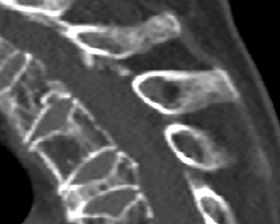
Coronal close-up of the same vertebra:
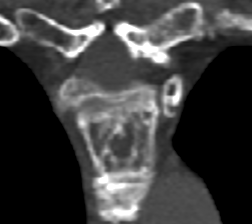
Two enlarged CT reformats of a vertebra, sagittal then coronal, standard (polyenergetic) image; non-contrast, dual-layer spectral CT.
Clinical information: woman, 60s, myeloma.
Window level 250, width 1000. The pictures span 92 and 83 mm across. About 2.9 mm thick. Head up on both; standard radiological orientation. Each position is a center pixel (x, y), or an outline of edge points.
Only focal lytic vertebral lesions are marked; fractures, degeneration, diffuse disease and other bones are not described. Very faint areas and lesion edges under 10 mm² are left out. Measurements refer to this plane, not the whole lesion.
Region: thoracic spine.
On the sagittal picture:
- 13 x 10 mm osteolytic lesion, outline (33, 68) (39, 69) (45, 76) (48, 89) (42, 94) (37, 104) (35, 103) (37, 91) (35, 86) (23, 84) (21, 86) (28, 99) (26, 107) (17, 101) (12, 92) (21, 78) (32, 76) (29, 70); about 30 HU inside.
- 15 x 11 mm osteolytic lesion, in 3 parts (size of the first), center (62, 155), center (99, 137) and center (85, 122); about 0 HU inside.
- 5 x 4 mm osteolytic lesion, at center (170, 91).
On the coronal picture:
- 20 x 15 mm osteolytic lesion, in 2 parts (size of the first), outline (91, 123) (98, 125) (99, 138) (121, 137) (125, 134) (126, 124) (129, 123) (135, 131) (145, 131) (148, 141) (145, 145) (133, 145) (124, 165) (119, 167) (119, 158) (108, 145) (102, 146) (100, 153) (96, 153) (90, 137) and center (137, 160); about 10 HU inside.